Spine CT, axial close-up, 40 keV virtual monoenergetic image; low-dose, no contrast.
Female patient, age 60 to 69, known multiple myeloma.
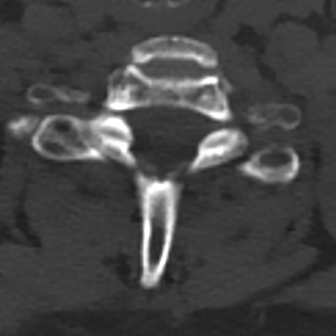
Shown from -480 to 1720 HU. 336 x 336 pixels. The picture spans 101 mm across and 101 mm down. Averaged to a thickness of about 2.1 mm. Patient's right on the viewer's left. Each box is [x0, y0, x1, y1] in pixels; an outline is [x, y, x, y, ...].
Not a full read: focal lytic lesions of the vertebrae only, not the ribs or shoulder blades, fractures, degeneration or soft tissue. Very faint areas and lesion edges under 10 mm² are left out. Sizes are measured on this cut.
Cervical and thoracic spine.
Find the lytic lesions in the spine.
| Finding | Size | Location |
|---|---|---|
| focal osteolytic lesion | 5 x 3 mm | [186, 90, 202, 100] |